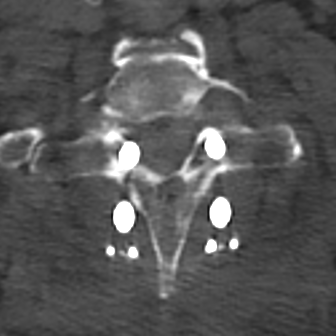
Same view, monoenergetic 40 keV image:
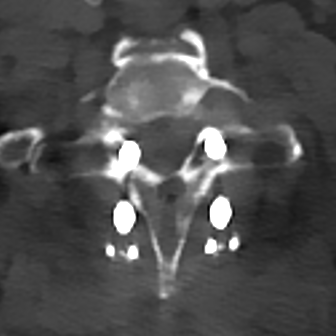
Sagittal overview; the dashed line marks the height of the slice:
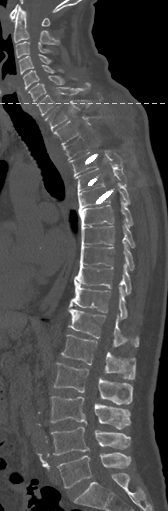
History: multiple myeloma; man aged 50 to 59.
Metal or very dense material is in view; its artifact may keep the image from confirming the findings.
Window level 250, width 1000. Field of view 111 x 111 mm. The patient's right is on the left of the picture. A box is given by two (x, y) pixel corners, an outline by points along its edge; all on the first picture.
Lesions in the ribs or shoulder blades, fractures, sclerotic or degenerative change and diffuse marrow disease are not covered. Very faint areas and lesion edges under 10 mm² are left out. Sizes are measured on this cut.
Top picture: axial CT of the spine, zoomed in, standard (polyenergetic) image; low-dose, no contrast.
Levels in the slice: C7 and T1.
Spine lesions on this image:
No focal lytic lesion is marked on this image.